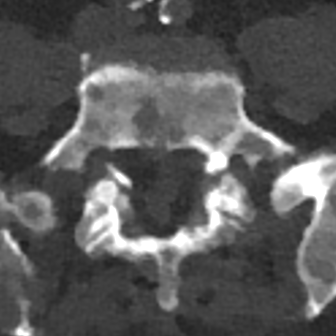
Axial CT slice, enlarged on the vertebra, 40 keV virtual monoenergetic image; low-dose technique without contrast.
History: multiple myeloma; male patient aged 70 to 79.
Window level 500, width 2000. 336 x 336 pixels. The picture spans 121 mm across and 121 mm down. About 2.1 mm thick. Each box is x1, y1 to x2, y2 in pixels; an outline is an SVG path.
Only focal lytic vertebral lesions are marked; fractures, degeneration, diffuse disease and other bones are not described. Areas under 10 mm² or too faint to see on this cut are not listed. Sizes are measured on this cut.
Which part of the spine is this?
Lumbar spine.
This is L5.
Vertebra: x1=45 y1=65 x2=291 y2=309.
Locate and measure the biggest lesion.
12 x 8 mm lytic lesion, at x1=135 y1=101 x2=158 y2=133.
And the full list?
- 5 x 4 mm lytic lesion, at x1=89 y1=86 x2=101 y2=99.
- 12 x 8 mm lytic lesion, at x1=135 y1=101 x2=158 y2=133.